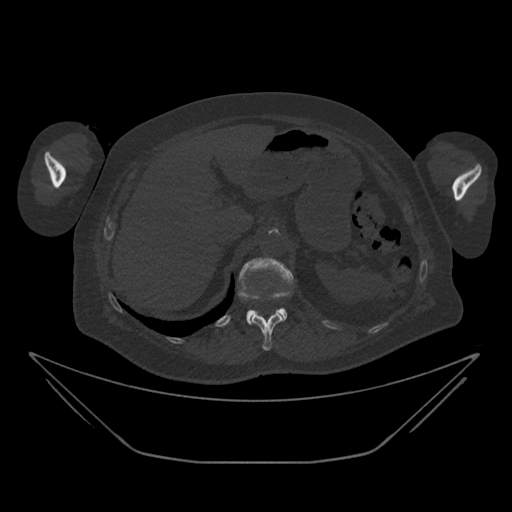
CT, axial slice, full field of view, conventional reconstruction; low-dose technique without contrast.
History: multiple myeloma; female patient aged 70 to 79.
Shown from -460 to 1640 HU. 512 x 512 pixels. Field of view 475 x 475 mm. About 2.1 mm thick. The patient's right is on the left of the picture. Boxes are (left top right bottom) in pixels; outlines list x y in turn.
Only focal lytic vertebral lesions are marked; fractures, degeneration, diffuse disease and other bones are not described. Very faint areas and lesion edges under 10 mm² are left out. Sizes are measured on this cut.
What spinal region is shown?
Thoracic and lumbar spine.
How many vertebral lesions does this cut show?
No lytic lesion was outlined on this cut.